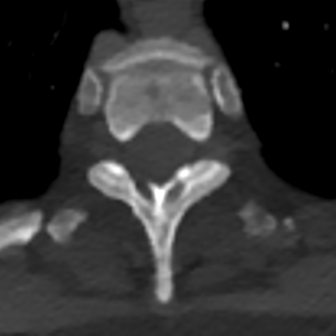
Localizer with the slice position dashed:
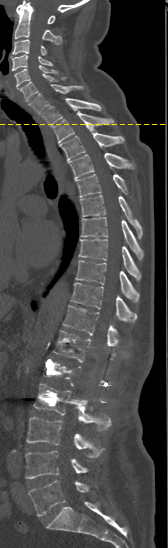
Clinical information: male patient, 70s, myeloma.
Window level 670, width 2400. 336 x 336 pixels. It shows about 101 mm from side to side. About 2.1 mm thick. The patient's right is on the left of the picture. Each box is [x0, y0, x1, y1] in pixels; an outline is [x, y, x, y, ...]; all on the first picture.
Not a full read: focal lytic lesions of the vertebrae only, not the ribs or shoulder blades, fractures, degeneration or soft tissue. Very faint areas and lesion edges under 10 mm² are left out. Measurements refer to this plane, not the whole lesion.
First image: transverse CT image centered on the spine, monoenergetic 40 keV image; non-contrast, dual-layer spectral CT.
The slice cuts parts of T1, T2 and T3.
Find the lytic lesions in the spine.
No lytic lesion was outlined on this cut.